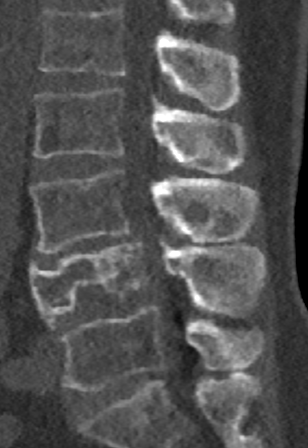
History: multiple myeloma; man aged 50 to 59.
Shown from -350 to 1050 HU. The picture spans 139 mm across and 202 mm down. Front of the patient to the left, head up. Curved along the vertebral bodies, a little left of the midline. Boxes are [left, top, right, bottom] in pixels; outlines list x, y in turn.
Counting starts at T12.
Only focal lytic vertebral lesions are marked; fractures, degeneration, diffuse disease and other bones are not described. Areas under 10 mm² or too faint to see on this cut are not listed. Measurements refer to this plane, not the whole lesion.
Sagittal CT reformat of the spine, standard (polyenergetic) image; unenhanced low-dose dual-energy scan.
Vertebrae in view: T12 to L5.
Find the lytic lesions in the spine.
| Label | Size on this cut | Position |
|---|---|---|
| osteolytic lesion | 14 x 9 mm | outline [52, 123, 59, 124, 60, 142, 56, 149, 45, 152, 40, 144, 42, 132, 45, 127] |
| osteolytic lesion | 26 x 9 mm | outline [82, 260, 86, 260, 91, 264, 91, 276, 76, 279, 63, 279, 58, 290, 50, 300, 41, 294, 40, 292, 54, 279, 66, 274, 69, 271, 70, 266, 77, 264] |
| osteolytic lesion | 11 x 6 mm | [111, 270, 131, 289] |
| osteolytic lesion | 21 x 9 mm | outline [140, 321, 152, 329, 152, 346, 154, 348, 154, 354, 152, 356, 152, 362, 148, 366, 138, 366, 134, 359, 136, 352, 142, 347, 142, 341, 136, 336, 136, 327] |